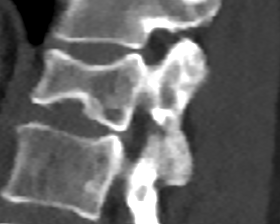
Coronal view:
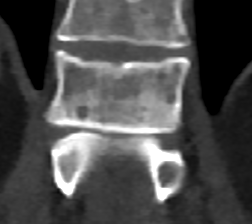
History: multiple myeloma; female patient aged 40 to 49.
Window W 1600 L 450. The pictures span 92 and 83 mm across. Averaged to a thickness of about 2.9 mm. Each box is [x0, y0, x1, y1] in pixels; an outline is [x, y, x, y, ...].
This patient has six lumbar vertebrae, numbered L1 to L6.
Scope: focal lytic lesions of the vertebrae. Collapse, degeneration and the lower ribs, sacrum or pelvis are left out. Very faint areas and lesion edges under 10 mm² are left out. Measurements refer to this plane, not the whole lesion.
Sagittal and coronal CT close-ups of one vertebra, monoenergetic 40 keV image; low-dose technique without contrast.
Region: thoracic and lumbar spine.
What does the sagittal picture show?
6 by 4 mm lytic lesion, at [103, 109, 120, 122].
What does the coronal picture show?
Lytic lesion, 4 by 3 mm, at [78, 106, 86, 119].
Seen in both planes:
The lesion at [103, 109, 120, 122] (sagittal) is the one at [78, 106, 86, 119] (coronal): 6 mm front to back, 3 mm side to side, 4 mm tall.